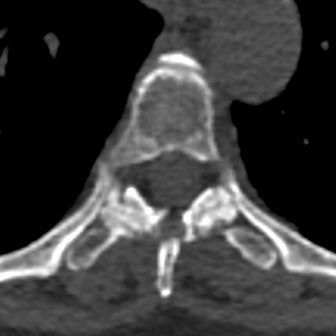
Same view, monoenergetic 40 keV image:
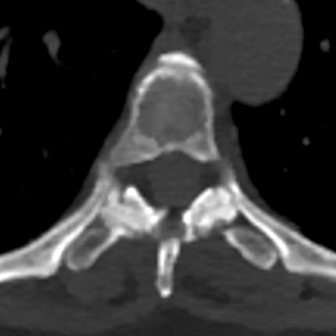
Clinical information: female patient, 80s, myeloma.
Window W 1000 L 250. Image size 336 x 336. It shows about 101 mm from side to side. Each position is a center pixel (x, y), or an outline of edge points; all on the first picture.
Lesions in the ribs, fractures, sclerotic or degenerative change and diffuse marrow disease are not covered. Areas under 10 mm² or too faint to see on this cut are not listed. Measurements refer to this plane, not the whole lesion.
First image: axial CT slice, enlarged on the vertebra, conventional reconstruction; low-dose, no contrast.
Region: thoracic spine.
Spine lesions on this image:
No lytic lesion is recorded on this cut.